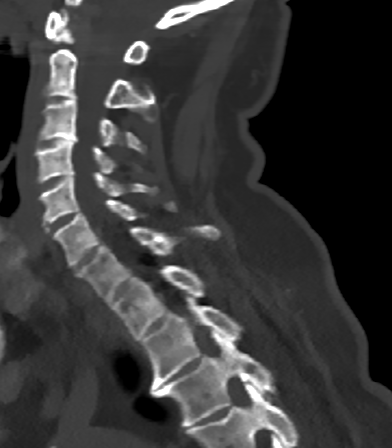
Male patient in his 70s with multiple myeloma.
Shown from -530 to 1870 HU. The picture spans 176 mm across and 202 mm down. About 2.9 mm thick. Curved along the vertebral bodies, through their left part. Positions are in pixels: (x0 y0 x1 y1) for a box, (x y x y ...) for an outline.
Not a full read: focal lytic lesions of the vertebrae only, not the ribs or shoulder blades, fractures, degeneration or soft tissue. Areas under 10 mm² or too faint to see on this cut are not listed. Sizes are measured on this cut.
Spine CT, sagittal reformat, virtual monoenergetic reconstruction at 40 keV; unenhanced low-dose dual-energy scan.
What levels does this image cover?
Levels shown: C1 to T4.
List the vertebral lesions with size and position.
- 6 by 5 mm focal osteolytic lesion, at (121 302 131 312).